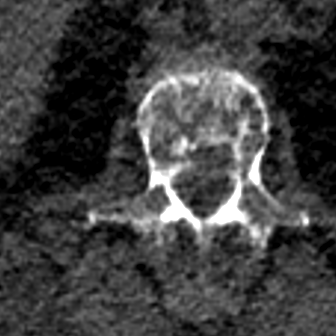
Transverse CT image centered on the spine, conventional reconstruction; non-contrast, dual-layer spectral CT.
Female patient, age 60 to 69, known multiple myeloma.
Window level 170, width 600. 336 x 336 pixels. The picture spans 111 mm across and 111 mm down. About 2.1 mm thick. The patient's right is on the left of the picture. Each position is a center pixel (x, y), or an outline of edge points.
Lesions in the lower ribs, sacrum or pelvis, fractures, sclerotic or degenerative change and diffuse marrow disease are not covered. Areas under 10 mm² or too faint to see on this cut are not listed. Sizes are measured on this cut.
Region: lumbar spine.
This is L1.
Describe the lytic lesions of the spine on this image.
Focal lytic lesion, 15 x 11 mm, seen as 6 separate areas, of which the first was measured, center (211, 159), outline (245, 96) (251, 97) (252, 106) (260, 112) (260, 131) (263, 135) (263, 144) (252, 153) (251, 159) (245, 165) (246, 153) (241, 148) (241, 144) (249, 133) (251, 122) (249, 111) (241, 106) (241, 99), center (163, 149), outline (197, 114) (201, 115) (201, 120) (195, 130) (195, 138) (190, 141) (179, 130) (178, 125) (191, 122), center (164, 109) and center (229, 124).
Summary: one focal lytic lesion.